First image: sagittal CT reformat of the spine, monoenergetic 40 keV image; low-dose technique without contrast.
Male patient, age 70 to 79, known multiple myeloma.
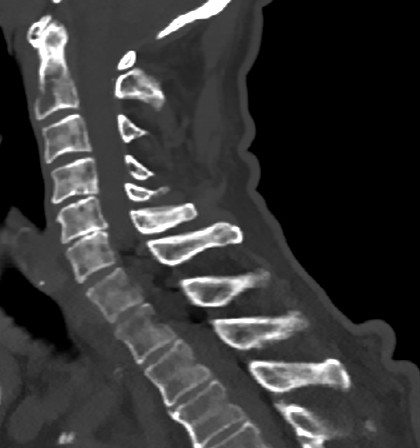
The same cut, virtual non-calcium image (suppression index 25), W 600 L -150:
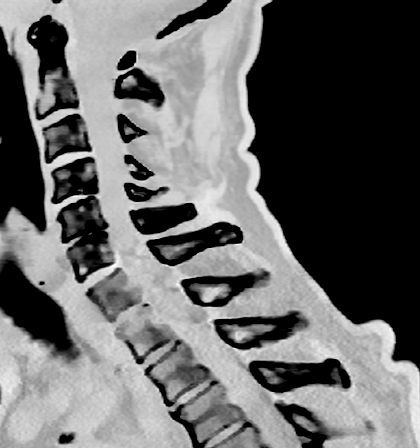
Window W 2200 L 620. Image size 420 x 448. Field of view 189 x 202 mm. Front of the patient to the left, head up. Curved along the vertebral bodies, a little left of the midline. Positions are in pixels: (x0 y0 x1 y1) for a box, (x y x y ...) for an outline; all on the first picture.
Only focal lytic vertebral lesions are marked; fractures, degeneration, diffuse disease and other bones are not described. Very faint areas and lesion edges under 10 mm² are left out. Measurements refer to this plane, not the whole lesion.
The image shows C1 to T4.
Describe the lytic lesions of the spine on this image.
- 19 by 6 mm focal lytic lesion, outline (53 74 57 74 57 76 51 79 52 87 50 89 54 100 41 112 39 107 40 100 45 92 45 77).
- 12 by 4 mm focal lytic lesion, at (73 248 85 274).